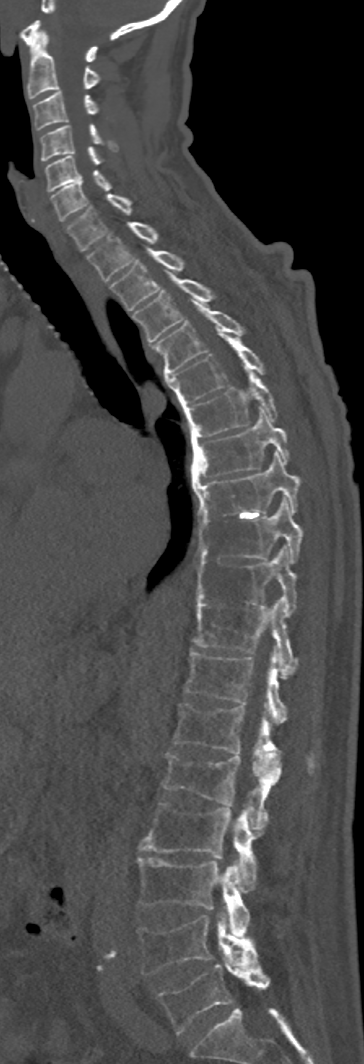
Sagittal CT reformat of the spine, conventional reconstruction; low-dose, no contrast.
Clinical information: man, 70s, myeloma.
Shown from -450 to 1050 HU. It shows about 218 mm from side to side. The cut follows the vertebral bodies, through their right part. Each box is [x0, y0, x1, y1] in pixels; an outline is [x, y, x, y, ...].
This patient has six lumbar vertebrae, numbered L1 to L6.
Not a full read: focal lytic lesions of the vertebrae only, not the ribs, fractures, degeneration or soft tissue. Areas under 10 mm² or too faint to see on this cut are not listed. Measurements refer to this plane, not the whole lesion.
Vertebrae in view: C1 to L6.
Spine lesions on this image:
| Finding | Size | Location |
|---|---|---|
| lytic lesion | 5 mm | [49, 171, 56, 177] |
| lytic lesion | 9 mm | [57, 201, 65, 214] |
| lytic lesion | 6 mm | [79, 238, 87, 244] |
| lytic lesion | 6 mm | [95, 254, 103, 259] |
| lytic lesion | 12 mm, attenuation near 40 HU | [195, 406, 214, 423] |
| lytic lesion | 8 mm | [233, 445, 245, 454] |
| lytic lesion | 9 mm, attenuation near 30 HU | [217, 500, 231, 511] |
| lytic lesion | 5 mm | [259, 489, 266, 496] |
| lytic lesion | 50 mm, attenuation near 10 HU | outline [212, 522, 230, 523, 240, 532, 255, 527, 258, 537, 256, 540, 240, 536, 238, 542, 219, 550, 215, 562, 219, 567, 230, 568, 232, 572, 237, 569, 249, 571, 250, 580, 237, 582, 245, 598, 206, 594, 202, 575, 212, 542, 204, 539, 204, 535] |
| lytic lesion | 18 mm, attenuation near 0 HU | in 2 parts (size of the first), [220, 603, 245, 629] and [202, 609, 215, 631] |
| lytic lesion | 10 mm, attenuation near 0 HU | [196, 659, 209, 674] |
| lytic lesion | 20 mm, attenuation near 0 HU | outline [191, 714, 193, 714, 195, 719, 199, 721, 198, 725, 202, 730, 201, 736, 203, 738, 211, 738, 210, 741, 206, 741, 208, 739, 207, 738, 204, 738, 203, 740, 192, 740, 189, 738, 189, 728, 186, 725, 185, 721] |
| lytic lesion | 12 mm, attenuation near 0 HU | [202, 771, 219, 784] |
| lytic lesion | 20 mm, attenuation near -10 HU | [147, 868, 175, 899] |
| lytic lesion | 19 mm, attenuation near 0 HU | in 2 parts (size of the first), outline [160, 936, 164, 938, 164, 944, 167, 948, 166, 959, 164, 962, 160, 962, 157, 959, 155, 959, 152, 965, 152, 956, 146, 955, 148, 952, 147, 950, 157, 945] and [175, 936, 182, 943] |
| lytic lesion | 5 mm | [176, 1018, 182, 1024] |